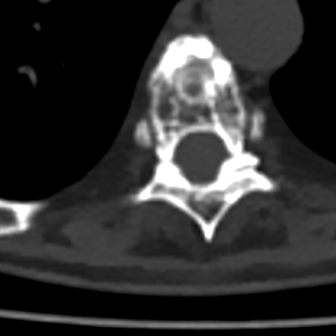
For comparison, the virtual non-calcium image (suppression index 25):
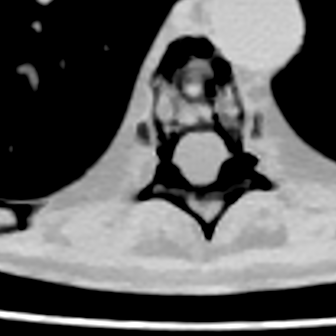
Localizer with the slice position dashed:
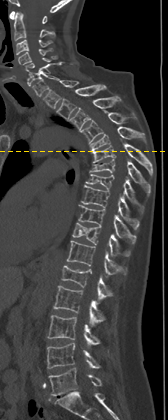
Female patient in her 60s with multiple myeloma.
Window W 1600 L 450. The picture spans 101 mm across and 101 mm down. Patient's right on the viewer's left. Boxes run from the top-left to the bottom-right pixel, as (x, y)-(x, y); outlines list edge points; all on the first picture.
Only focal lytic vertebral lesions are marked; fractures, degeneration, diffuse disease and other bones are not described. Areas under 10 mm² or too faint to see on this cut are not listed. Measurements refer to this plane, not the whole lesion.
First image: axial CT slice, enlarged on the vertebra, monoenergetic 40 keV image; unenhanced low-dose dual-energy scan.
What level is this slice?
The slice cuts parts of T5 and T6.
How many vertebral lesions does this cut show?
One osteolytic lesion.
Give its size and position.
Osteolytic lesion, 10 x 4 mm, at (157, 88)-(175, 118).